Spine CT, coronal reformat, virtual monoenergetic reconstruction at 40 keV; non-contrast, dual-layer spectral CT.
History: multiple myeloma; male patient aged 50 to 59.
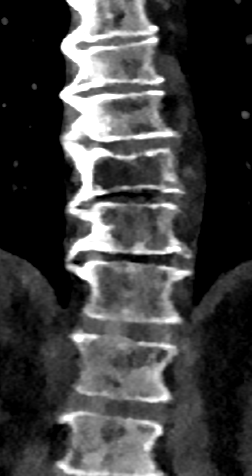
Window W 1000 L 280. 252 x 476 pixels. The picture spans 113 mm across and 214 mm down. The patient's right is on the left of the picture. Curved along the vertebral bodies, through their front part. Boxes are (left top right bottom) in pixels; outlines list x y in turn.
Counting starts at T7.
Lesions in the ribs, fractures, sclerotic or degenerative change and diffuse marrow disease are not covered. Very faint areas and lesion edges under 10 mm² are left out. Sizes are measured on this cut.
Vertebrae in view: T7 to L2.
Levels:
T7: (66 0 156 42)
T8: (62 38 162 93)
T9: (64 91 173 141)
T10: (64 143 182 204)
T11: (68 202 191 258)
T12: (68 261 190 322)
L1: (72 333 175 402)
L2: (57 412 162 475)
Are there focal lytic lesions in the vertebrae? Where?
12 mm focal osteolytic lesion, at (109 2 123 28). Focal osteolytic lesion, 9 mm, at (124 64 140 79). Focal osteolytic lesion, 16 mm, at (111 98 147 112). Focal osteolytic lesion, 10 mm, at (131 123 153 133). Focal osteolytic lesion, 34 mm, outline (157 156 162 156 159 160 166 165 160 168 162 174 157 184 115 185 103 188 94 182 95 165 103 159 113 158 134 164 136 158). 15 mm focal osteolytic lesion, at (143 208 158 238). Focal osteolytic lesion, 18 mm, at (103 269 131 306). 6 mm focal osteolytic lesion, at (107 379 119 387). Focal osteolytic lesion, 27 mm, at (109 347 167 370). 9 mm focal osteolytic lesion, at (70 448 82 468). 12 mm focal osteolytic lesion, at (101 420 127 442).
Total: eleven focal osteolytic lesions. The largest measures 34 mm.